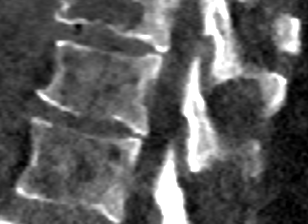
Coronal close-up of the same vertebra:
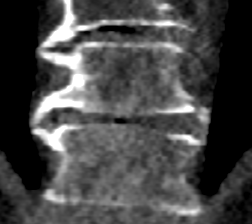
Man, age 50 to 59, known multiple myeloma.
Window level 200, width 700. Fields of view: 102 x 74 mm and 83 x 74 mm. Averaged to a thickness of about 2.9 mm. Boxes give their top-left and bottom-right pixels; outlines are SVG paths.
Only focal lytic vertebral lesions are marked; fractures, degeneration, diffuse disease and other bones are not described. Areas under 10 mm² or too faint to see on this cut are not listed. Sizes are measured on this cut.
Sagittal and coronal CT close-ups of one vertebra, conventional reconstruction; low-dose, no contrast.
Region: thoracic spine.
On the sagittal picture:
Osteolytic lesion, partly visible, outline M76 0H132L143 7V18L136 27L129 29L121 23L105 24L99 20L91 21L87 18L71 17L69 10Z. 14 x 6 mm osteolytic lesion, outline M66 53L77 57L81 65L73 72L78 78V83L63 94L60 89L67 73L64 62Z. 7 x 6 mm osteolytic lesion, at x1=77 y1=161 x2=95 y2=181. Osteolytic lesion, 6 x 4 mm, at x1=108 y1=144 x2=119 y2=159.
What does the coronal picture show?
Partly visible osteolytic lesion, outline M76 0H147L155 9V17L153 19H145L142 16L124 19H83Z. 15 x 6 mm osteolytic lesion, outline M140 50L151 51L152 56L158 59L156 70L161 80L157 92L149 86L148 83L154 73L147 67V56L139 53Z. 11 x 6 mm osteolytic lesion, outline M94 166L98 168V177L93 181L92 193L84 196L79 183L85 168Z. Osteolytic lesion, 8 x 4 mm, at x1=159 y1=140 x2=175 y2=161.
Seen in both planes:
The lesion at x1=60 y1=53 x2=81 y2=94 (sagittal) is the one at x1=139 y1=50 x2=161 y2=92 (coronal): 7 mm front to back, 7 mm side to side, 14 mm tall.